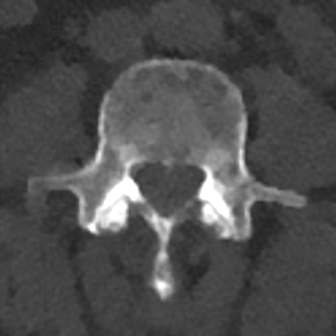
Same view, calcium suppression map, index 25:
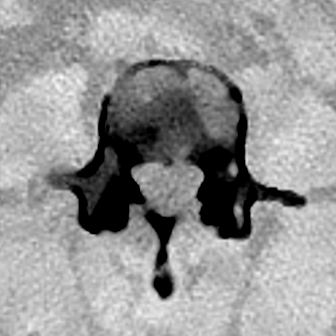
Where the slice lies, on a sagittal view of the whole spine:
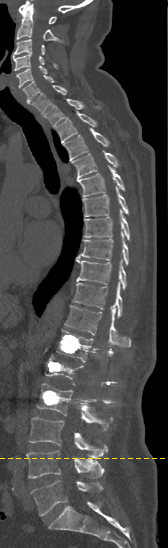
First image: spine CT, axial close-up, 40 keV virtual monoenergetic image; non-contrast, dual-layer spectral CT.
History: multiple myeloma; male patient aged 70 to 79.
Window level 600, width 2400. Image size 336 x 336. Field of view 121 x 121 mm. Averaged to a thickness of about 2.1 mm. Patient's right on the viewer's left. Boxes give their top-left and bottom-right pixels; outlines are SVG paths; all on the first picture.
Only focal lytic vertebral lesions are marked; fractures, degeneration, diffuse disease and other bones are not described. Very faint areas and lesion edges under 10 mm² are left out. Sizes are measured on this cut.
Levels in the slice: L3 and L4.
Vertebra: x1=28 y1=57 x2=303 y2=259.
Findings:
No lytic lesion is recorded on this cut.